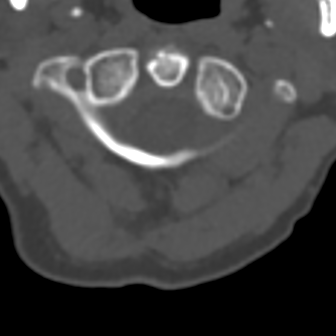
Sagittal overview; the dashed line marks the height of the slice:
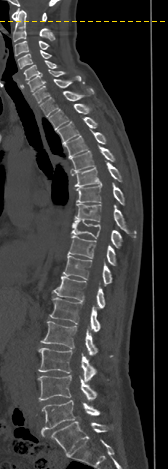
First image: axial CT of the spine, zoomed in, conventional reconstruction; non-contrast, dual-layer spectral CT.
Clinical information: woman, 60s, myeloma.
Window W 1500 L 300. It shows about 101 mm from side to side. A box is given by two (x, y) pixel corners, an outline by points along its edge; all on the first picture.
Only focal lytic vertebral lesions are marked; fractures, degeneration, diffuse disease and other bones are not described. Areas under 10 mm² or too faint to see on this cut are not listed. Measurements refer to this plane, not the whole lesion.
Levels in the slice: C1 and C2.
C1 lies at (34, 48)-(295, 166).
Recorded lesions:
No lytic lesion is recorded on this cut.